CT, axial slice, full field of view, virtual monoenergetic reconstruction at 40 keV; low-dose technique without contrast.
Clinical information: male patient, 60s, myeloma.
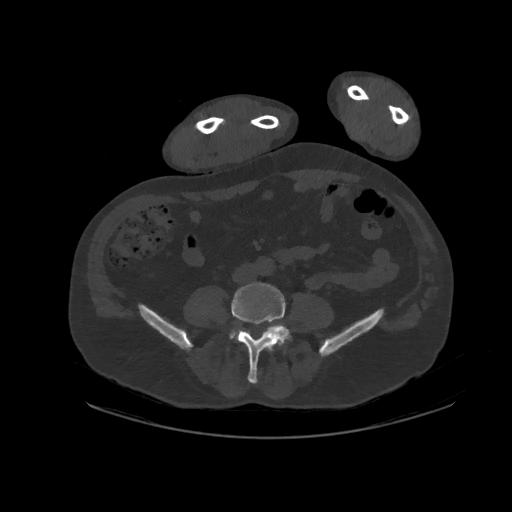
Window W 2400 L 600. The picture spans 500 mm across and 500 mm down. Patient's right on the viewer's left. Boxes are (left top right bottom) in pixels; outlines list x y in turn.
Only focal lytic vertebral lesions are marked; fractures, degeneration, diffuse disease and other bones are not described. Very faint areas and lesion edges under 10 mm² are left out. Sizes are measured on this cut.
The slice lies in the lumbar spine.
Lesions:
| Finding | Size | Location |
|---|---|---|
| focal lytic lesion | 5 x 3 mm | (253 355 255 359) |
| focal lytic lesion | 17 x 9 mm | (273 299 281 315) |